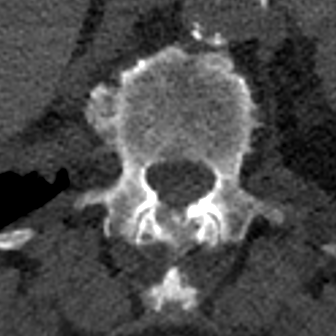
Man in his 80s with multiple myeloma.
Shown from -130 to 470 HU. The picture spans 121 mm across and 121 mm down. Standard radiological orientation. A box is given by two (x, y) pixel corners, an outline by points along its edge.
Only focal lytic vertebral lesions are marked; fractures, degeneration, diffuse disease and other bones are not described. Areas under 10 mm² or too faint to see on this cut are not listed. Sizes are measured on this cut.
Spine CT, axial close-up, monoenergetic 80 keV image; low-dose technique without contrast.
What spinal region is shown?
Region: thoracic and lumbar spine.
Vertebra: (79, 47)-(282, 241).
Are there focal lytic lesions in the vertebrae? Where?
No lytic lesion was outlined on this cut.